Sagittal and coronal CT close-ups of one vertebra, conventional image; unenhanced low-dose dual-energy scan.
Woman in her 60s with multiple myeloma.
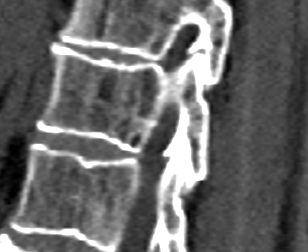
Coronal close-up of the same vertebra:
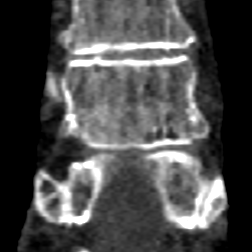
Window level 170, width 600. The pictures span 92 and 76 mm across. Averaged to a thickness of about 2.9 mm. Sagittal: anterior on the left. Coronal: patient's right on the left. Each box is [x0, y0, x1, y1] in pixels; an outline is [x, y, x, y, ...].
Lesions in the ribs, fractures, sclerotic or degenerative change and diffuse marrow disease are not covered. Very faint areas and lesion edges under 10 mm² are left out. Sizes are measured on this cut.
Thoracic spine.
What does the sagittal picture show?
- Osteolytic lesion, 9 by 3 mm, at [95, 6, 107, 36].
- Osteolytic lesion, partly visible, at [128, 0, 151, 11].
- Osteolytic lesion, 15 by 9 mm, seen as 3 separate areas, of which the first was measured, [124, 68, 156, 117], [92, 76, 115, 129] and outline [128, 119, 130, 126, 127, 132, 140, 136, 135, 145, 118, 136, 118, 126].
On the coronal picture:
Osteolytic lesion, partly visible, at [95, 0, 103, 23].
Osteolytic lesion, 11 by 5 mm, at [72, 71, 90, 107].
Osteolytic lesion, 16 by 11 mm, seen as 2 separate areas, of which the first was measured, [143, 68, 186, 105] and [145, 127, 178, 140].